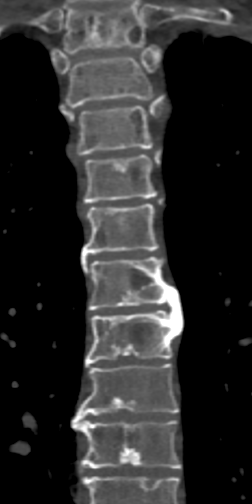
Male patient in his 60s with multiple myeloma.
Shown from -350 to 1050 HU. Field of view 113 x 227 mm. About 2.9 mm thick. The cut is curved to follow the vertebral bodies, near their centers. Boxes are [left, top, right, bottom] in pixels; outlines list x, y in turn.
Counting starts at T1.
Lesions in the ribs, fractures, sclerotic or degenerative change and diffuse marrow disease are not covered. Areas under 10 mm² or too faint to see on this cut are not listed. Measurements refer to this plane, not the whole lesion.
Coronal reconstruction of a spine CT, conventional image; non-contrast, dual-layer spectral CT.
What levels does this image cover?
Vertebrae in view: T1 to T10.
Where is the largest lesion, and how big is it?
12 by 5 mm focal lytic lesion, at [131, 111, 142, 137].
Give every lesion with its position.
7 by 4 mm focal lytic lesion, at [74, 20, 83, 33].
7 by 5 mm focal lytic lesion, at [130, 27, 141, 41].
6 by 5 mm focal lytic lesion, at [85, 136, 97, 146].
12 by 5 mm focal lytic lesion, at [131, 111, 142, 137].
6 by 4 mm focal lytic lesion, at [96, 230, 104, 243].
8 by 4 mm focal lytic lesion, at [96, 281, 104, 297].
10 by 8 mm focal lytic lesion, at [129, 269, 149, 290].
10 by 8 mm focal lytic lesion, at [129, 323, 146, 344].
5 by 4 mm focal lytic lesion, at [116, 430, 125, 439].